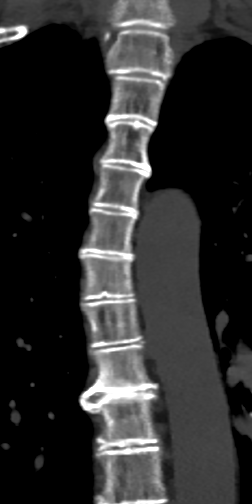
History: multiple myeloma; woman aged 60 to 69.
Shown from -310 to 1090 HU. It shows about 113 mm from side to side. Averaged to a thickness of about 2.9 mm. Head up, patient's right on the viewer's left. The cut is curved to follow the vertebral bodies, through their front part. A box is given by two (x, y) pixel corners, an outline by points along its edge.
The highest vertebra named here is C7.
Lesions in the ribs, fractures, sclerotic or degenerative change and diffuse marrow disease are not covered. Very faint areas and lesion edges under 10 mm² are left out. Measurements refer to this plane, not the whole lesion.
Coronal reconstruction of a spine CT, virtual monoenergetic reconstruction at 40 keV; unenhanced low-dose dual-energy scan.
Vertebrae in view: C7 to T10.
Recorded lesions:
[{"label": "lytic lesion", "size": "8 mm", "location": "(155, 38)-(163, 56)"},
{"label": "lytic lesion", "size": "14 mm", "location": "(132, 84)-(149, 112)"},
{"label": "lytic lesion", "size": "10 mm", "location": "(126, 127)-(138, 149)"},
{"label": "lytic lesion", "size": "15 mm", "location": "(102, 172)-(124, 199)"},
{"label": "lytic lesion", "size": "15 mm", "location": "in 2 parts (size of the first), (97, 307)-(109, 340) and (110, 313)-(116, 325)"},
{"label": "lytic lesion", "size": "14 mm", "location": "(117, 458)-(129, 487)"}]